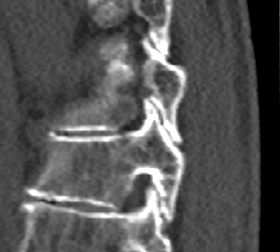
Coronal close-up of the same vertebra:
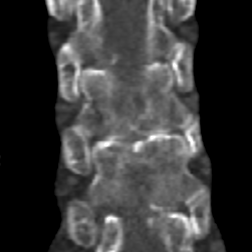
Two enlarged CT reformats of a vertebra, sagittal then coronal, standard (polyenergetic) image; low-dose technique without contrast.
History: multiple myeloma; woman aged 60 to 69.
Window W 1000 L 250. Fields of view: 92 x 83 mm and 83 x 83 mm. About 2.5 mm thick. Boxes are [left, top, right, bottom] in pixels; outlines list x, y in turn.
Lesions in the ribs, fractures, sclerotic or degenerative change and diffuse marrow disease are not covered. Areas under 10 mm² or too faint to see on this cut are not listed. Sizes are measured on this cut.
The pictures show the thoracic spine.
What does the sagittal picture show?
8 x 6 mm lytic lesion, at [110, 102, 133, 122].
Partly shown lytic lesion, at [50, 236, 63, 251].
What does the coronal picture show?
- 6 x 3 mm lytic lesion, at [157, 30, 167, 48].
- 6 x 3 mm lytic lesion, at [168, 101, 179, 119].
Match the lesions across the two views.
Sagittal [110, 102, 133, 122] matches coronal [168, 101, 179, 119]; AP 8 mm, transverse 4 mm, craniocaudal 7 mm.